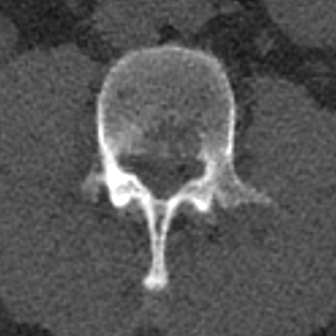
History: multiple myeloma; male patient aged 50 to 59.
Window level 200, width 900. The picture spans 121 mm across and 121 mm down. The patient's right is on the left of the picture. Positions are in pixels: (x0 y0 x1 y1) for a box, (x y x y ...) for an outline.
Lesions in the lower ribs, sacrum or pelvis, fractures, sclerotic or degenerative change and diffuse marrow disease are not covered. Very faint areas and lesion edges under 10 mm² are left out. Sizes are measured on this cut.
Axial CT slice, enlarged on the vertebra, monoenergetic 80 keV image; non-contrast, dual-layer spectral CT.
Lumbar spine.
Recorded lesions:
| Finding | Size | Location |
|---|---|---|
| focal osteolytic lesion | 12 x 7 mm | (158 122 190 141) |